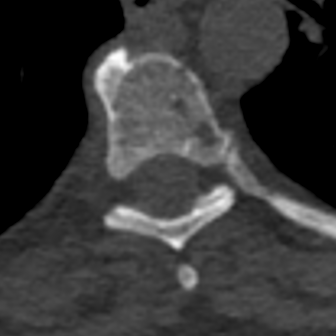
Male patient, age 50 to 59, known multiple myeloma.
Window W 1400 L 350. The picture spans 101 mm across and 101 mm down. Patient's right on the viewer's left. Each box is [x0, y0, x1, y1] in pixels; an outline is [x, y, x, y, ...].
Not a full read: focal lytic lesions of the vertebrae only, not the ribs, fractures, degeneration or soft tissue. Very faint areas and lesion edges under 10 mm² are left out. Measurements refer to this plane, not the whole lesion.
Spine CT, axial close-up, conventional image; unenhanced low-dose dual-energy scan.
Region: thoracic spine.
Levels in the slice: T5 and T6.
Vertebra: [94, 50, 233, 247].
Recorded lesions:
- Osteolytic lesion, 5 mm, at [172, 99, 186, 113].
- Osteolytic lesion, 8 mm, outline [201, 121, 205, 121, 214, 130, 216, 139, 209, 146, 203, 146, 195, 134].